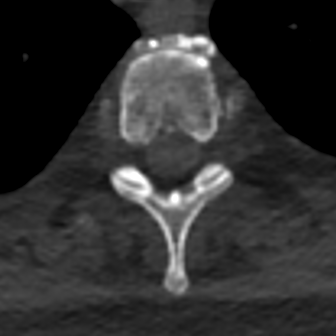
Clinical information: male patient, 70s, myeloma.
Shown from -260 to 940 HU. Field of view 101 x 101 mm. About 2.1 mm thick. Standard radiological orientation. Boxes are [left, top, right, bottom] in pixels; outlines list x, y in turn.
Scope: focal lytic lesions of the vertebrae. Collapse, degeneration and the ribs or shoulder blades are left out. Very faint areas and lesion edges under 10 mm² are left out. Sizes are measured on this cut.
Axial CT of the spine, zoomed in, conventional image; non-contrast, dual-layer spectral CT.
Thoracic spine.
The vertebra's cross-section is at [113, 47, 232, 294].
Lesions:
- 8 by 6 mm lytic lesion, at [162, 103, 180, 126].
- 4 by 3 mm lytic lesion, at [201, 110, 210, 124].